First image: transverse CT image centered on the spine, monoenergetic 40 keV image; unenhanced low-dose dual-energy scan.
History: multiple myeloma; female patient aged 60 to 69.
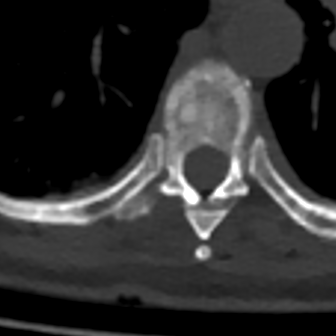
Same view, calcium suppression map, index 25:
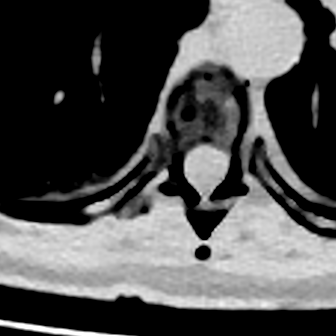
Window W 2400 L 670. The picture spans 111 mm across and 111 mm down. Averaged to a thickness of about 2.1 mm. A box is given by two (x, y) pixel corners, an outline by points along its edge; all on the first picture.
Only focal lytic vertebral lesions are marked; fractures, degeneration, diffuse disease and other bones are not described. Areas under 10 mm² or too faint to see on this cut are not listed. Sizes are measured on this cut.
The slice lies in the thoracic spine.
The slice cuts parts of T6 and T7.
Findings:
No lytic lesion is recorded on this cut.